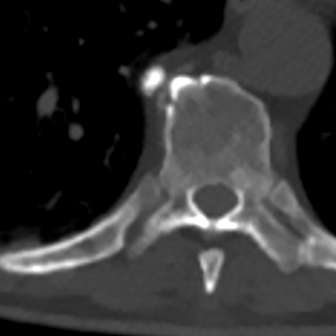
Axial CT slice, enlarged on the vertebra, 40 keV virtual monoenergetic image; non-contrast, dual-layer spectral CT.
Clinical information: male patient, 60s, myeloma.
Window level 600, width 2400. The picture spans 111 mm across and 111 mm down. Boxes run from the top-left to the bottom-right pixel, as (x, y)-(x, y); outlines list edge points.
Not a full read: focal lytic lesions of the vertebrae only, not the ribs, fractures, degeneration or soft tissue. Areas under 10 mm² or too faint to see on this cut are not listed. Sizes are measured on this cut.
Region: thoracic spine.
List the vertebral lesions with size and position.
No focal lytic lesion is marked on this image.